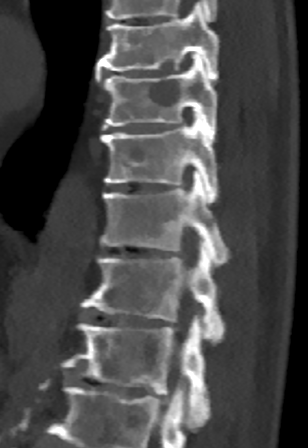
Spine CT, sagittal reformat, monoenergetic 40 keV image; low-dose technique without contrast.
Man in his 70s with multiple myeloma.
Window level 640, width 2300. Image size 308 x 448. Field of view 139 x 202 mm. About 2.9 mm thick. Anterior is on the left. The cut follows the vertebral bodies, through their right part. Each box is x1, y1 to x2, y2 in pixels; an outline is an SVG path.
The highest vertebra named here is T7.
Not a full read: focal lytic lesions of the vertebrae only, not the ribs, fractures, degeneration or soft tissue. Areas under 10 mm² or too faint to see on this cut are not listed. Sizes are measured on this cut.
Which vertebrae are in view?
Vertebrae in view: T7 to L2.
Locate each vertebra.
T7: x1=106 y1=0 x2=216 y2=21; T8: x1=95 y1=3 x2=218 y2=79; T9: x1=104 y1=55 x2=216 y2=138; T10: x1=101 y1=116 x2=218 y2=202; T11: x1=100 y1=174 x2=227 y2=264; T12: x1=82 y1=242 x2=224 y2=342; L1: x1=63 y1=318 x2=209 y2=426; L2: x1=48 y1=386 x2=183 y2=447
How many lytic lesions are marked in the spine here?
Four focal osteolytic lesions.
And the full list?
- 14 by 12 mm focal osteolytic lesion, at x1=150 y1=79 x2=179 y2=106.
- 5 by 4 mm focal osteolytic lesion, at x1=131 y1=151 x2=142 y2=159.
- 13 by 7 mm focal osteolytic lesion, at x1=143 y1=342 x2=157 y2=370.
- 7 by 3 mm focal osteolytic lesion, at x1=102 y1=420 x2=109 y2=435.